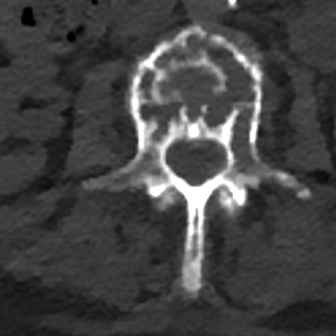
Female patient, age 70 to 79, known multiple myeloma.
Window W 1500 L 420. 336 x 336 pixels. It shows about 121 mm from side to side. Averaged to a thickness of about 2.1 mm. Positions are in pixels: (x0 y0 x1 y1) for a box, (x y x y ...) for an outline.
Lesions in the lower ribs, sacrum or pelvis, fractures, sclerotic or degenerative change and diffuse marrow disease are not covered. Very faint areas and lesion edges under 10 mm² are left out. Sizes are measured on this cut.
Spine CT, axial close-up, monoenergetic 40 keV image; low-dose, no contrast.
The slice lies in the lumbar spine.
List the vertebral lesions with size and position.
Focal osteolytic lesion, 4.2 x 3.1 cm, in 4 parts (size of the first), outline (193 36 198 43 208 36 210 48 223 48 232 54 235 64 251 76 249 92 254 93 254 98 234 102 224 120 214 126 206 121 207 102 200 106 199 115 191 117 190 109 183 104 178 114 172 115 161 128 160 123 166 118 152 112 143 118 141 107 180 102 182 88 176 84 180 70 188 67 199 75 211 76 211 92 216 97 227 90 228 76 221 59 212 59 201 47 193 52), (231 108 257 172), (160 49 191 66) and (141 73 154 88).
Total: one focal osteolytic lesion.